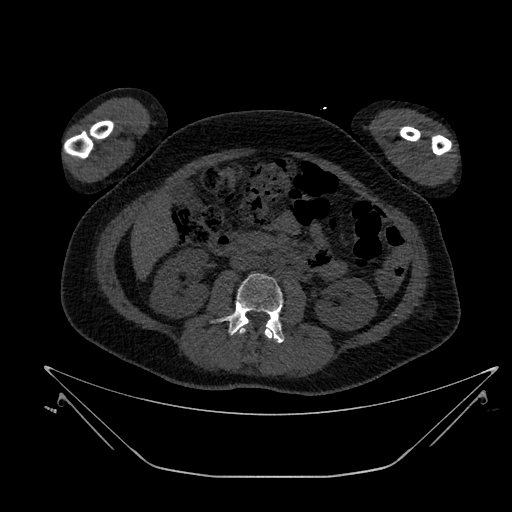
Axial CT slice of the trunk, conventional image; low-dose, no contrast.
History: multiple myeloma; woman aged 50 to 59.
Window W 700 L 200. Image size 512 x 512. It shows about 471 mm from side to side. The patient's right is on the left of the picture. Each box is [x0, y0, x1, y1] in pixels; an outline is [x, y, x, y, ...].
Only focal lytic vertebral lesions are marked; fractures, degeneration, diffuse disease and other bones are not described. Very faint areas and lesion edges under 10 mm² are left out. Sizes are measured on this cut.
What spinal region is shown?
Region: lumbar spine.
Vertebra: [212, 274, 283, 342].
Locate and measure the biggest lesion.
No lytic lesion is recorded on this cut.